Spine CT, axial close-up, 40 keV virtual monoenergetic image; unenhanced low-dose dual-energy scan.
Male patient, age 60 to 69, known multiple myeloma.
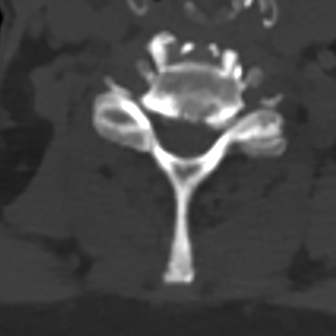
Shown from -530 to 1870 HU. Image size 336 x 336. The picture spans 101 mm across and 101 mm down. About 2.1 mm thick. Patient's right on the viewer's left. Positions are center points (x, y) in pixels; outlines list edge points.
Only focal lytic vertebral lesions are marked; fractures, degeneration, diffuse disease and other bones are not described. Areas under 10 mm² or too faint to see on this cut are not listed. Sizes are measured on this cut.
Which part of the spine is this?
The slice lies in the cervical spine.
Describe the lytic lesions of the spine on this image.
No lytic lesion was outlined on this cut.